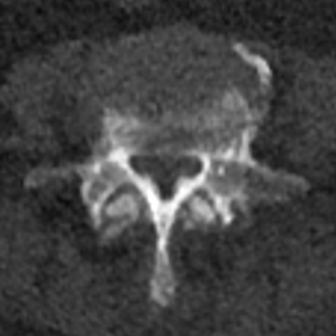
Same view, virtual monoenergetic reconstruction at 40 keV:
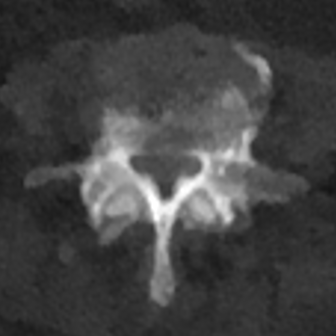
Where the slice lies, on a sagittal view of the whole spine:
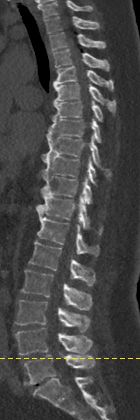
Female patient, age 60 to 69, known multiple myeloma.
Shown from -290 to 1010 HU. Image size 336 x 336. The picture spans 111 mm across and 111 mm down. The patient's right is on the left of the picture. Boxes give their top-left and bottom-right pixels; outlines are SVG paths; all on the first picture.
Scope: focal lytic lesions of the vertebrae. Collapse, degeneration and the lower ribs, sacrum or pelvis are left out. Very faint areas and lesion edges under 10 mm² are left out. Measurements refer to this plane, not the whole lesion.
Top picture: axial CT of the spine, zoomed in, conventional reconstruction; non-contrast, dual-layer spectral CT.
The slice cuts parts of L4 and L5.
Vertebra: x1=27 y1=46 x2=306 y2=304.
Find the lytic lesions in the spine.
No lytic lesion was outlined on this cut.